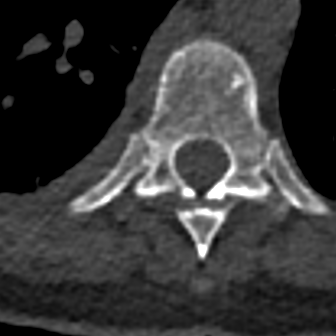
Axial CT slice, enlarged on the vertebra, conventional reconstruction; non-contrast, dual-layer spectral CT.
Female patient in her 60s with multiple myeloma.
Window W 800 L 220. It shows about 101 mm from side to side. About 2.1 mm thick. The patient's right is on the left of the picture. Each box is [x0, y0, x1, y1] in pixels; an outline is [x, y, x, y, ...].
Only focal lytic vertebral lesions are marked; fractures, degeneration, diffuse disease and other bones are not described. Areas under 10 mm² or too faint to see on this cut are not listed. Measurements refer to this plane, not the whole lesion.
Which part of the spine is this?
Thoracic spine.
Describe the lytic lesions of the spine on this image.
No lytic lesion was outlined on this cut.